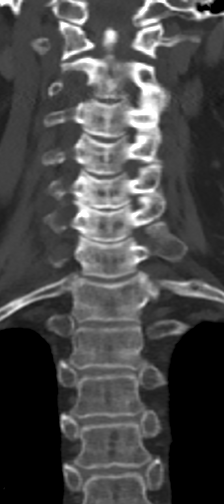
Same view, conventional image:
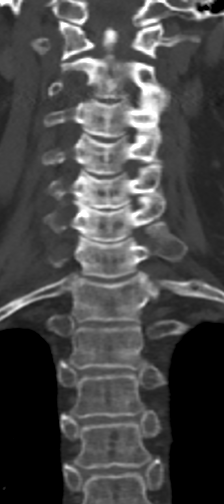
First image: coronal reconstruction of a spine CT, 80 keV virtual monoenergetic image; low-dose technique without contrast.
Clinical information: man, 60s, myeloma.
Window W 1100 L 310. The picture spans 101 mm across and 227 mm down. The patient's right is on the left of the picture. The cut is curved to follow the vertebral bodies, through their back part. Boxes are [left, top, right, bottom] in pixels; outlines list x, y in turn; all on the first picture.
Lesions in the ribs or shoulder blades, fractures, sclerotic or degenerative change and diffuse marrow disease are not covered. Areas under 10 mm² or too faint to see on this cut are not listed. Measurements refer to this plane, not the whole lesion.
Levels shown: C1 to T5.
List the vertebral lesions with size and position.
Lytic lesion, 11 by 4 mm, at [108, 432, 118, 456].
Summary: one lytic lesion.